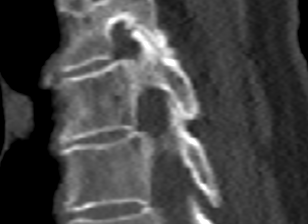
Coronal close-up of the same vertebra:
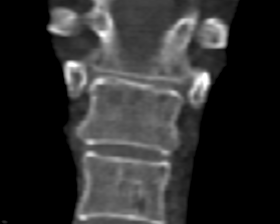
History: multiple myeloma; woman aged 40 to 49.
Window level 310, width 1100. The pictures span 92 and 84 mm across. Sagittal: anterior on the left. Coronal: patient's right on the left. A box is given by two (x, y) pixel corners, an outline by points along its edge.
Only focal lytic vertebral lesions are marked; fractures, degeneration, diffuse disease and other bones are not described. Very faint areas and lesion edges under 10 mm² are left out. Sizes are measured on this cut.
Spine CT, one level in sagittal and coronal reformats, conventional image; low-dose technique without contrast.
Region: thoracic spine.
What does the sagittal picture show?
| Label | Size on this cut | Position |
|---|---|---|
| lytic lesion | 10 x 6 mm | (86, 82)-(107, 112) |
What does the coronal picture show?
| Label | Size on this cut | Position |
|---|---|---|
| lytic lesion | 5 x 4 mm | (106, 91)-(121, 104) |
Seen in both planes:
Sagittal (86, 82)-(107, 112) matches coronal (106, 91)-(121, 104); AP 6 mm, transverse 5 mm, craniocaudal 9 mm.